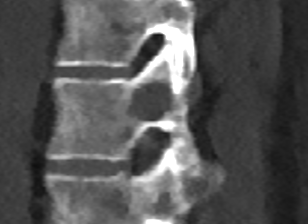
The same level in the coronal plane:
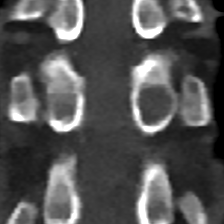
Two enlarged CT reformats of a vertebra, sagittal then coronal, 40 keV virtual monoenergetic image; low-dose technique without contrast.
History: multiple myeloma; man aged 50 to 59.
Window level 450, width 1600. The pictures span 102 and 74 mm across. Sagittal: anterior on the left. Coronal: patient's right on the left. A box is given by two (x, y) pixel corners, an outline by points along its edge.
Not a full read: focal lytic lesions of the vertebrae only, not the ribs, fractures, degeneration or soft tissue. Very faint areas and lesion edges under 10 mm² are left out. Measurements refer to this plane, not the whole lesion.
Region: thoracic spine.
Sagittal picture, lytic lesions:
| Label | Size on this cut | Position |
|---|---|---|
| lytic lesion | 0.8 x 0.4 cm | (111, 21)-(133, 35) |
| lytic lesion | 1.6 x 1.2 cm | outline (150, 83) (162, 83) (169, 88) (172, 97) (169, 108) (154, 120) (131, 116) (129, 105) (133, 93) |
| lytic lesion | 0.9 x 0.6 cm | outline (117, 191) (122, 194) (122, 201) (128, 208) (127, 213) (121, 218) (106, 204) (106, 201) (112, 199) |
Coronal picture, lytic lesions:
| Finding | Size | Location |
|---|---|---|
| lytic lesion | 1.3 x 1.0 cm | outline (148, 88) (163, 89) (170, 98) (170, 103) (167, 112) (162, 117) (146, 123) (142, 119) (139, 98) (142, 91) |
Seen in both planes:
The lesion at (129, 83)-(172, 120) (sagittal) is the one at (139, 88)-(170, 123) (coronal): 14 mm front to back, 10 mm side to side, 12 mm tall.